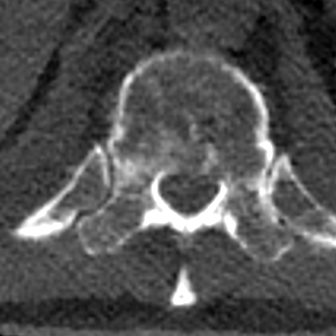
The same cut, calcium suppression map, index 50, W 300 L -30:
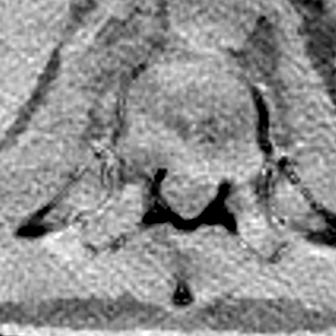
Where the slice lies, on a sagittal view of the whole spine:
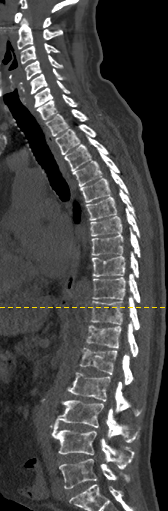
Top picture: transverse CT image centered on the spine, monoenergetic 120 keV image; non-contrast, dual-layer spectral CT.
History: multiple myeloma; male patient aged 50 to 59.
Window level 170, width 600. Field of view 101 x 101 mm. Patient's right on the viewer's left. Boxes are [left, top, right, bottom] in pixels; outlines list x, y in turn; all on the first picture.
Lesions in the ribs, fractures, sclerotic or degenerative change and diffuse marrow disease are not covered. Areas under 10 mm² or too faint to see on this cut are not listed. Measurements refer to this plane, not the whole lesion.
Levels in the slice: T10 and T11.
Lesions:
Lytic lesion, 46 mm, outline [178, 58, 191, 64, 206, 61, 248, 93, 255, 110, 252, 144, 261, 157, 258, 170, 238, 177, 218, 169, 213, 137, 215, 128, 230, 128, 231, 105, 200, 82, 188, 82, 185, 89, 201, 97, 201, 112, 214, 120, 214, 126, 200, 126, 190, 118, 184, 135, 164, 126, 156, 145, 142, 140, 132, 152, 120, 150, 132, 122, 126, 100, 133, 81, 163, 104, 164, 91, 148, 70].